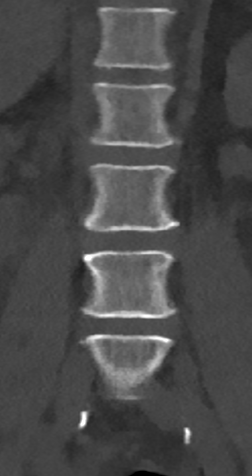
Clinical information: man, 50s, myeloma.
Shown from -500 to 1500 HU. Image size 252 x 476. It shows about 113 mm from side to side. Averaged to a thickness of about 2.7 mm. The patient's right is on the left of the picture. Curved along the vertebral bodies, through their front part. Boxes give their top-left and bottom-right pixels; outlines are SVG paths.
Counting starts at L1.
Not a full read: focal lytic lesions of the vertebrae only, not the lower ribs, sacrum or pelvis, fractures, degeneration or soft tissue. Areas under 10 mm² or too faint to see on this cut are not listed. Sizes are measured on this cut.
Coronal CT reformat of the spine, monoenergetic 40 keV image; low-dose, no contrast.
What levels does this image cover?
Vertebrae in view: L1 to L5.
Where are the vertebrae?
L1: x1=95 y1=8 x2=172 y2=69; L2: x1=92 y1=83 x2=173 y2=147; L3: x1=84 y1=164 x2=177 y2=230; L4: x1=82 y1=250 x2=175 y2=317; L5: x1=85 y1=335 x2=171 y2=398
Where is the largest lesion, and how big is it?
No lytic lesion was outlined on this cut.